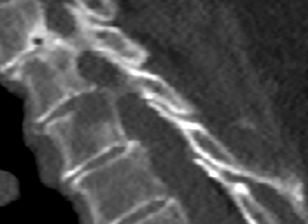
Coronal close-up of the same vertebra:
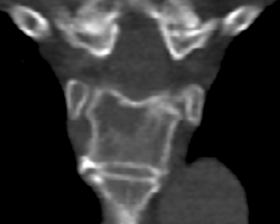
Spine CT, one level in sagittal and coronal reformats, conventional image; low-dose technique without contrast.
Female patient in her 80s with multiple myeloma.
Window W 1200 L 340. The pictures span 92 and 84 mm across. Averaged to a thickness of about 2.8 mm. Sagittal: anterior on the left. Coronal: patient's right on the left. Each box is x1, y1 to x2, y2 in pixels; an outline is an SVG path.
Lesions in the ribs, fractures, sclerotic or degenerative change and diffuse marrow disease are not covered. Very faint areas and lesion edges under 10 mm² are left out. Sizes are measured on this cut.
Thoracic spine.
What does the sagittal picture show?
Focal osteolytic lesion, 2.1 x 1.3 cm, outline M82 93H104L108 117L83 128L81 133L89 138L95 149L74 156V129L80 127L75 123L78 112L66 109V103L78 99Z; mean about 70 HU.
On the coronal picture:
- Focal osteolytic lesion, 1.5 x 1.2 cm, seen as 2 separate areas, of which the first was measured, x1=95 y1=94 x2=141 y2=137 and x1=101 y1=138 x2=117 y2=155; mean about 60 HU.